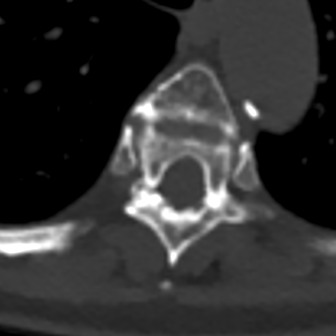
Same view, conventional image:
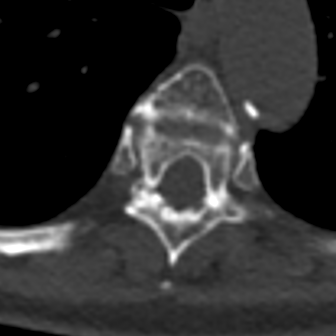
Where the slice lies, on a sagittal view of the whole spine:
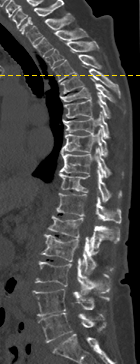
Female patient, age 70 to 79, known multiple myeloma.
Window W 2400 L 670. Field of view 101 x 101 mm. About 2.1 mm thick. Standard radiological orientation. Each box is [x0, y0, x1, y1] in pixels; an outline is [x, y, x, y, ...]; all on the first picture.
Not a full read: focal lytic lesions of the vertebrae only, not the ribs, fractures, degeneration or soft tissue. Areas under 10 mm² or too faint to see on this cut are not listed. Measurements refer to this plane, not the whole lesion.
Top picture: axial CT of the spine, zoomed in, 40 keV virtual monoenergetic image; non-contrast, dual-layer spectral CT.
The slice cuts parts of T4 and T5.
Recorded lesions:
[{"label": "focal lytic lesion", "size": "15 mm", "location": "outline [195, 70, 202, 71, 208, 77, 218, 94, 214, 105, 202, 109, 197, 107, 204, 86, 195, 86, 187, 99, 178, 89, 171, 88, 172, 84, 180, 80, 185, 85, 185, 75]"}]